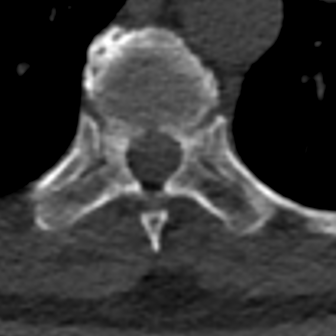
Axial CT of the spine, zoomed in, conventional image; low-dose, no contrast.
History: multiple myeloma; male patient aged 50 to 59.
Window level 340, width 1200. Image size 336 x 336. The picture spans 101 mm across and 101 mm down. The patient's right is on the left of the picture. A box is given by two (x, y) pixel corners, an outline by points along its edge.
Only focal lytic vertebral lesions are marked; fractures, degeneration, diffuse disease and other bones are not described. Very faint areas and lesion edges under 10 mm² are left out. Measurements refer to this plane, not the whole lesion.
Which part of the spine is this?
The slice lies in the thoracic spine.
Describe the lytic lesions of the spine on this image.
No lytic lesion is recorded on this cut.